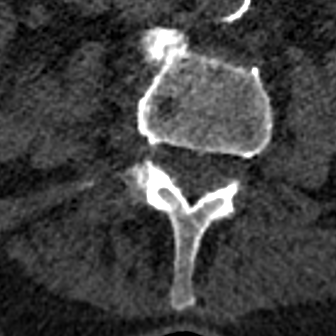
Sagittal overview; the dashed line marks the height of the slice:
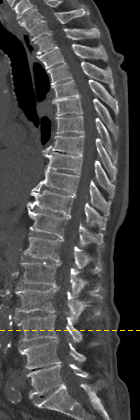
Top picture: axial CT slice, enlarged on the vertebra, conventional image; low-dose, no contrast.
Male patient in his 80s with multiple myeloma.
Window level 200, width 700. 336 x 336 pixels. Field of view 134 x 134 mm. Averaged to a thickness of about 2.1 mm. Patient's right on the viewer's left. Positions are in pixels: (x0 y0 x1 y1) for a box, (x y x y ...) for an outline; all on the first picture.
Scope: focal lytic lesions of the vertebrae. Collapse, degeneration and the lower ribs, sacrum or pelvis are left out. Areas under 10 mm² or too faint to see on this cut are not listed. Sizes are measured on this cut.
This is L3.
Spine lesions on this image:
Lytic lesion, 10 by 9 mm, outline (161 95 167 98 178 99 173 115 168 114 167 118 160 115 157 105 157 99); mean about 10 HU.
Total: one lytic lesion.